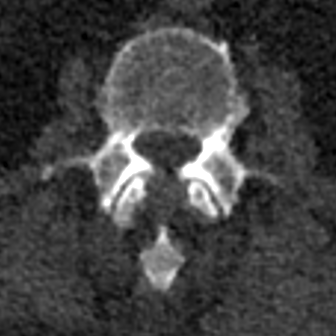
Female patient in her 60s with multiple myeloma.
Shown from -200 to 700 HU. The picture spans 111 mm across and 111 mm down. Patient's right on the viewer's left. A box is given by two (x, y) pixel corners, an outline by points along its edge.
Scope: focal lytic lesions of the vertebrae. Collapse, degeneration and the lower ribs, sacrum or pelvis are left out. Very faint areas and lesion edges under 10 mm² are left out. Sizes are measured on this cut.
Spine CT, axial close-up, standard (polyenergetic) image; unenhanced low-dose dual-energy scan.
The slice lies in the lumbar spine.
Vertebra: (43, 28)-(250, 213).
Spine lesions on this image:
No focal lytic lesion is marked on this image.